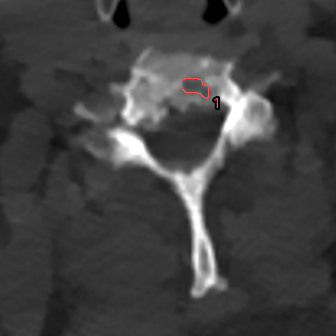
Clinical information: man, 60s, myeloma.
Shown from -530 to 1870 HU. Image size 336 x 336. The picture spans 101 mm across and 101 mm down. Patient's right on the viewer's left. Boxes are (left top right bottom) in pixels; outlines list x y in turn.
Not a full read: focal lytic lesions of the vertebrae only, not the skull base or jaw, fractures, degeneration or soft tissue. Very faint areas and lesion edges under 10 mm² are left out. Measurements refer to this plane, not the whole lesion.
Axial CT of the spine, zoomed in, virtual monoenergetic reconstruction at 40 keV; low-dose, no contrast.
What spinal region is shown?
The slice lies in the cervical spine.
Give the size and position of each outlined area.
1. 9 by 5 mm osteolytic lesion, at (182 79 207 97).